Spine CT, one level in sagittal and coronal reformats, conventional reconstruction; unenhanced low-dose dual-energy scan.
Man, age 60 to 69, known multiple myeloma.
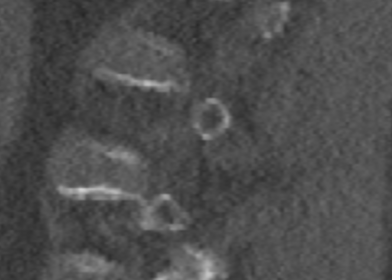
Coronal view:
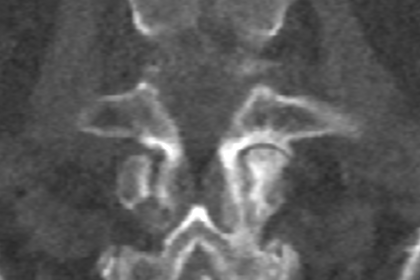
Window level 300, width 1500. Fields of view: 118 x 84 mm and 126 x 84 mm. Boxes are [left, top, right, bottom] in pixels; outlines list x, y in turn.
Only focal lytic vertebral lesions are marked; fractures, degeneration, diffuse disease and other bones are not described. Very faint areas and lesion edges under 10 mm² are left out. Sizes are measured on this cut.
Region: lumbar spine.
Centered on L3. Also in view: L2, L4 and L5.
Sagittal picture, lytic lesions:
6 mm osteolytic lesion, at [202, 110, 218, 127].
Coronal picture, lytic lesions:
Osteolytic lesion, 8 mm, at [92, 107, 119, 124].
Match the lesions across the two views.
The lesion at [202, 110, 218, 127] (sagittal) is the one at [92, 107, 119, 124] (coronal): 5 mm front to back, 8 mm side to side, 5 mm tall.